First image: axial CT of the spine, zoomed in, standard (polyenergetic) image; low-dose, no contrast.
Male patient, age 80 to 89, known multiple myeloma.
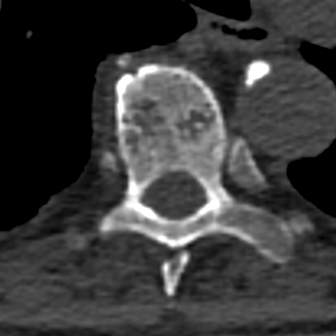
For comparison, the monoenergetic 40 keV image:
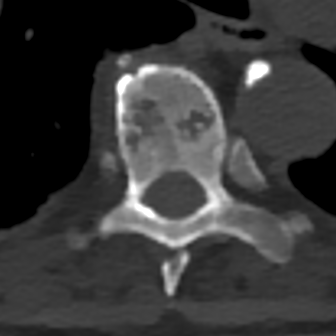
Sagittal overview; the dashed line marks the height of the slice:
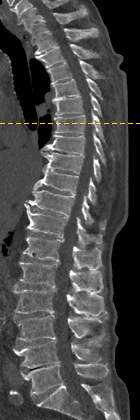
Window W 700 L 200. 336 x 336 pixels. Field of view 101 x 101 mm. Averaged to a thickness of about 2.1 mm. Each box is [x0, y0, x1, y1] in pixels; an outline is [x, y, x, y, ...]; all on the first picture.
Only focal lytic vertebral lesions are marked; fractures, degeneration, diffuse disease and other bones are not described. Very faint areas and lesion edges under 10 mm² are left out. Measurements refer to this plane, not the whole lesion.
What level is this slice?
The slice cuts parts of T5 and T6.
The vertebra's cross-section is at [99, 64, 290, 259].
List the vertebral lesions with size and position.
Focal lytic lesion, 11 mm, seen as 2 separate areas, of which the first was measured, [135, 100, 160, 135] and [125, 133, 137, 148].
Focal lytic lesion, 11 mm, outline [192, 110, 212, 118, 207, 125, 201, 122, 194, 124, 198, 130, 194, 138, 188, 129, 178, 127, 181, 120, 190, 117].